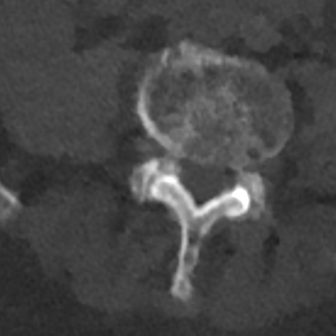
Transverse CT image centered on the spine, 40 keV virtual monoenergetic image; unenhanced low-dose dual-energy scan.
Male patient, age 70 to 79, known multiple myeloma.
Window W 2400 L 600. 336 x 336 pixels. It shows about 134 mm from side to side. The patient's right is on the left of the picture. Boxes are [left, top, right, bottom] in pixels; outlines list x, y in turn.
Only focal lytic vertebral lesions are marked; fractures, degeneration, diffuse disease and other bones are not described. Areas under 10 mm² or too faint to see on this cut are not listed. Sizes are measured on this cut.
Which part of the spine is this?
Lumbar spine.
Levels in the slice: L4 and L5.
Vertebra: [135, 40, 293, 298].
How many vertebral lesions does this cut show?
Two focal lytic lesions.
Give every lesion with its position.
12 x 7 mm focal lytic lesion, in 3 parts (size of the first), [178, 72, 194, 100], [152, 87, 166, 117] and [165, 106, 176, 113].
8 x 5 mm focal lytic lesion, at [260, 128, 273, 147].